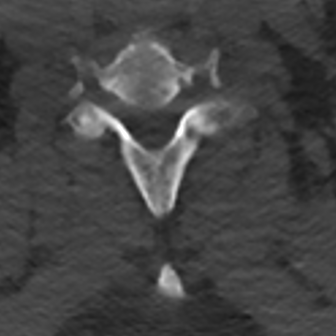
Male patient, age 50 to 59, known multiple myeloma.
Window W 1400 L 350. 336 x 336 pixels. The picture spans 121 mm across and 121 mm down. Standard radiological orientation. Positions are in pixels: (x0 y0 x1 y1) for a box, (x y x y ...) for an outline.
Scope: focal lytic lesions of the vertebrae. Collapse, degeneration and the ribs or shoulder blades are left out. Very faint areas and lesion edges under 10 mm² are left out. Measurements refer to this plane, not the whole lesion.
Spine CT, axial close-up, standard (polyenergetic) image; low-dose, no contrast.
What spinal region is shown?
The slice lies in the cervical and thoracic spine.
Levels in the slice: C6, C7 and T1.
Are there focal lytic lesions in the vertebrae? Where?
No lytic lesion is recorded on this cut.